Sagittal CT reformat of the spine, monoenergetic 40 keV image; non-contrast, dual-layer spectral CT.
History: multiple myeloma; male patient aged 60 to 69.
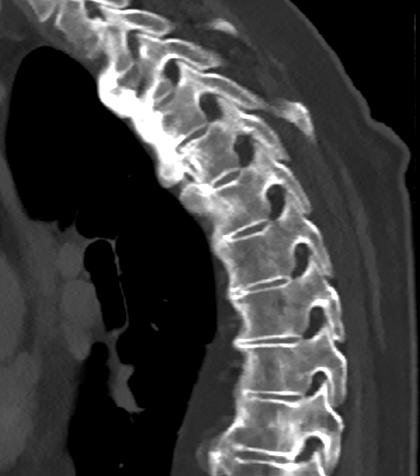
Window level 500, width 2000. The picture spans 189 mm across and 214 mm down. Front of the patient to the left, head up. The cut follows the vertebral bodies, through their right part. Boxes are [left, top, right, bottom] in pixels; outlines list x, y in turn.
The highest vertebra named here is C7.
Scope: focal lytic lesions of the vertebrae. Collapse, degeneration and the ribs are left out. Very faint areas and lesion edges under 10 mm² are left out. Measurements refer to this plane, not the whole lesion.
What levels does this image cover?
Vertebrae in view: C7 to T11.
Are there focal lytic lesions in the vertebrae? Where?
Partly shown focal osteolytic lesion, at [234, 464, 281, 475].